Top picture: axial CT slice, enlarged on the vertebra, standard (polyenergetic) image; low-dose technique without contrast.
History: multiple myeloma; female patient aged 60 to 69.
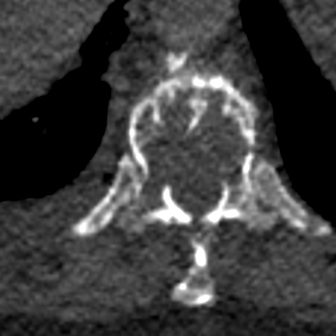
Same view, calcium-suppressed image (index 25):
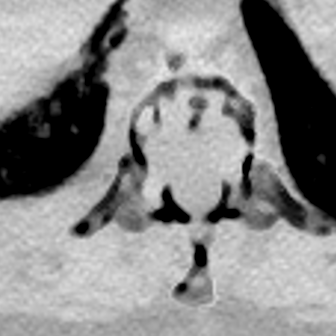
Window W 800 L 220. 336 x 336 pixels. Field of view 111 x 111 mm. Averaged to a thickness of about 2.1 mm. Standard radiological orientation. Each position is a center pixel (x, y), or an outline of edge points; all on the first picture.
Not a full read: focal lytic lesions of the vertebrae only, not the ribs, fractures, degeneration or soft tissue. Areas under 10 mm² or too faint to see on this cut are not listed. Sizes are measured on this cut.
Thoracic spine.
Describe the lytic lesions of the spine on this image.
[{"label": "osteolytic lesion", "size": "45 mm", "location": "in 2 parts (size of the first), outline (189, 89) (191, 95) (185, 103) (191, 110) (190, 132) (198, 130) (210, 103) (208, 97) (221, 93) (221, 115) (235, 124) (247, 145) (239, 159) (241, 175) (231, 184) (214, 158) (183, 153) (162, 165) (161, 204) (149, 208) (142, 192) (151, 176) (145, 145) (162, 125) (160, 106) (170, 105) (179, 91) and center (144, 121)", "density": "attenuation near 40 HU"}]